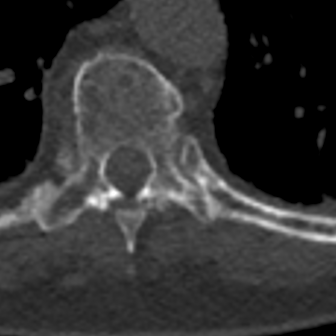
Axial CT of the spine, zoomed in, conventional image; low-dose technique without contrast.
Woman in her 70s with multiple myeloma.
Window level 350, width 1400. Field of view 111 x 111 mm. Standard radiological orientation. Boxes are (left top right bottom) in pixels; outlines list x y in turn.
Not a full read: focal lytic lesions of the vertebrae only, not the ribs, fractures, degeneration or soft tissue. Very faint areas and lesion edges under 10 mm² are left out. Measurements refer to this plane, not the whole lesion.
Thoracic spine.
The vertebra's cross-section is at (36 54 214 231).
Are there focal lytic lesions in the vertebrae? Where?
Lytic lesion, 24 x 14 mm, in 2 parts (size of the first), outline (126 74 132 79 131 85 127 88 119 88 113 99 106 96 106 105 111 113 111 119 108 120 99 114 94 133 90 134 83 127 83 114 86 110 83 104 83 87 96 86 100 92 105 94 109 84 117 82) and (83 60 108 82).
In all, one lytic lesion on this image.